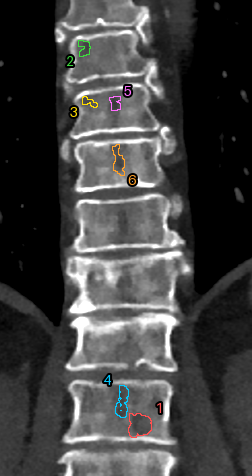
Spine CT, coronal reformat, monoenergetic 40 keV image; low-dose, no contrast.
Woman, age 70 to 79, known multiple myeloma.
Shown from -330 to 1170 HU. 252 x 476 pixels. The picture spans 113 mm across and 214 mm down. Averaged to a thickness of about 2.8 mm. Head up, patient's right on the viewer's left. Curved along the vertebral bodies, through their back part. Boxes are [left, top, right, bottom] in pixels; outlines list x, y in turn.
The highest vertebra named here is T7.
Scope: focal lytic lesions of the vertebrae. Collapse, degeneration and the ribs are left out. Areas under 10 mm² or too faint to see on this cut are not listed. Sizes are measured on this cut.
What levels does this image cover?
Vertebrae in view: T7 to L3.
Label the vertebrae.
T7: [62, 0, 140, 29]
T8: [66, 30, 146, 83]
T9: [70, 84, 158, 137]
T10: [75, 138, 164, 190]
T11: [73, 195, 182, 251]
T12: [67, 251, 185, 312]
L1: [66, 313, 177, 370]
L2: [62, 380, 175, 444]
L3: [60, 450, 175, 475]
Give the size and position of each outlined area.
1. 12 x 10 mm focal lytic lesion, at [129, 414, 150, 436].
2. 7 x 5 mm focal lytic lesion, at [79, 41, 89, 55].
3. 7 x 3 mm focal lytic lesion, at [83, 97, 96, 106].
4. 14 x 5 mm focal lytic lesion, at [116, 386, 127, 416].
5. 6 x 4 mm focal lytic lesion, at [110, 97, 119, 109].
6. 14 x 5 mm focal lytic lesion, at [113, 145, 123, 174].